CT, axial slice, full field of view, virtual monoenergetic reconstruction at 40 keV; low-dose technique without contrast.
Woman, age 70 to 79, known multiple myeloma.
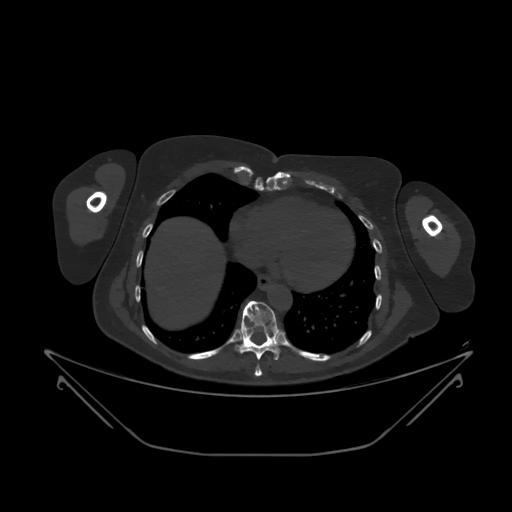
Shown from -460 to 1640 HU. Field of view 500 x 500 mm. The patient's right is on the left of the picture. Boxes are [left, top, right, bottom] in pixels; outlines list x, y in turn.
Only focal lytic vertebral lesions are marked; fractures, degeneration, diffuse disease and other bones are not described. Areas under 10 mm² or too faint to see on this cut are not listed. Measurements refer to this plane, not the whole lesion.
Region: thoracic spine.
The vertebra's cross-section is at [237, 301, 279, 358].
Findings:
- Focal osteolytic lesion, 12 by 8 mm, seen as 4 separate areas, of which the first was measured, [244, 316, 253, 327], [257, 304, 266, 310], [248, 305, 255, 314] and [256, 327, 262, 330].
- Focal osteolytic lesion, 7 by 3 mm, at [266, 320, 270, 325].